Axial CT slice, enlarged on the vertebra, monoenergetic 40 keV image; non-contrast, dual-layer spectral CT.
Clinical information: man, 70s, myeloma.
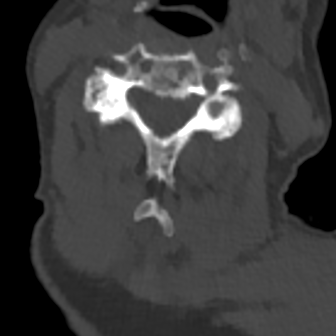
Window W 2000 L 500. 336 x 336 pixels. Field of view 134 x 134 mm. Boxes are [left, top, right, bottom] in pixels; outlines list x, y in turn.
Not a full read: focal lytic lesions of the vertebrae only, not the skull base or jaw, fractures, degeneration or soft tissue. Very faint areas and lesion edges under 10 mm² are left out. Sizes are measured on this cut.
Region: cervical spine.
Spine lesions on this image:
| Label | Size on this cut | Position |
|---|---|---|
| focal osteolytic lesion | 0.6 x 0.5 cm | in 2 parts (size of the first), [139, 61, 152, 72] and [129, 52, 140, 64] |
| focal osteolytic lesion | 0.8 x 0.7 cm | [172, 61, 192, 79] |